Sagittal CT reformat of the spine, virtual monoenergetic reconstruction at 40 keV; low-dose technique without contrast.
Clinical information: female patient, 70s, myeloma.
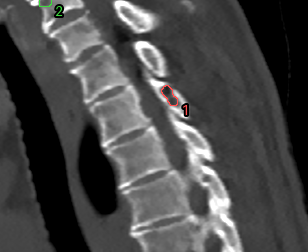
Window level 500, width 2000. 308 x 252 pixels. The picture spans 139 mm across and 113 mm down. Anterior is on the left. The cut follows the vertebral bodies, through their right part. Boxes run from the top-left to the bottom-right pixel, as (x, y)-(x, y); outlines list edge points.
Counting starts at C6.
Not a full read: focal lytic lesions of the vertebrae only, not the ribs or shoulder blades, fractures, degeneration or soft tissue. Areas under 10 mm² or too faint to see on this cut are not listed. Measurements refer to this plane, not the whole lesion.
The image shows C6 to T5.
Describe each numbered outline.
1. Focal lytic lesion, 9 mm, at (162, 86)-(176, 104).
2. Focal lytic lesion, partly shown, at (40, 0)-(50, 5).